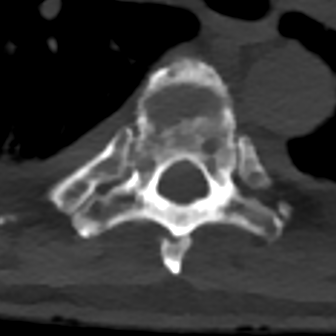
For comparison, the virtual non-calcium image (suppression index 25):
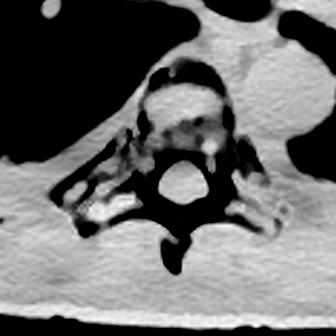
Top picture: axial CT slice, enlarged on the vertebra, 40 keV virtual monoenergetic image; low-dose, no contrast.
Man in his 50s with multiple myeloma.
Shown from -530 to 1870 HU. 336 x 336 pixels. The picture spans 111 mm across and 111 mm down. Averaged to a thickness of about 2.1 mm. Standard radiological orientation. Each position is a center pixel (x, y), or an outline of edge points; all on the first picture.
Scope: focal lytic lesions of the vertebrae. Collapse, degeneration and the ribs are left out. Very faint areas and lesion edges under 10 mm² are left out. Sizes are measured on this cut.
Region: thoracic spine.
The slice cuts parts of T5 and T6.
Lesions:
7 mm focal osteolytic lesion, at center (144, 163). Focal osteolytic lesion, 6 mm, at center (211, 146). Focal osteolytic lesion, 5 mm, at center (210, 166).
In all, three focal osteolytic lesions on this image.